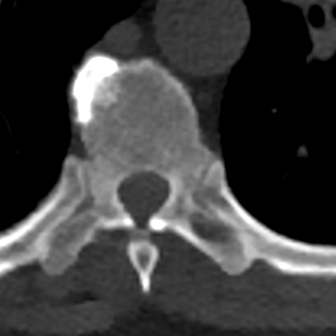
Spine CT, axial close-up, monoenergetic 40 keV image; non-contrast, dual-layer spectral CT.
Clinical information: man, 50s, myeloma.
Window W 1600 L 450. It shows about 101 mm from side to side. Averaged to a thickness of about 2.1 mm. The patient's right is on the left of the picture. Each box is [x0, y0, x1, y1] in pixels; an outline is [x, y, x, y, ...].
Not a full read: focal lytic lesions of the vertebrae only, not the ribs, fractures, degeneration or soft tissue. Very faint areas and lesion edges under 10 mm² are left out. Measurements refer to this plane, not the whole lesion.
Region: thoracic spine.
The vertebra's cross-section is at [39, 57, 250, 271].
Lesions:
No lytic lesion was outlined on this cut.